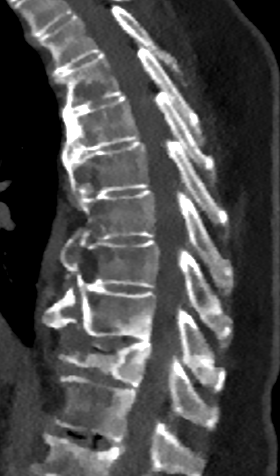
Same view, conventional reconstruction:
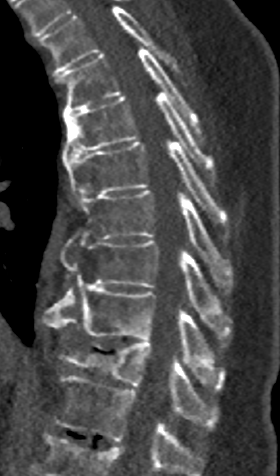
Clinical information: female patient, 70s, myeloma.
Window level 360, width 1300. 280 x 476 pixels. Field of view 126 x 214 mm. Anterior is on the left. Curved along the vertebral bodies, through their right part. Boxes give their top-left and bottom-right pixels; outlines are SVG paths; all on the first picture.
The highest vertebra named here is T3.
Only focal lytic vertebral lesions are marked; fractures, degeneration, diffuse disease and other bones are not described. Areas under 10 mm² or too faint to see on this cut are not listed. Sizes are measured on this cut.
First image: spine CT, sagittal reformat, 40 keV virtual monoenergetic image; non-contrast, dual-layer spectral CT.
Levels shown: T3 to L1.
Recorded lesions:
15 by 8 mm focal osteolytic lesion, at x1=73 y1=82 x2=105 y2=99. Focal osteolytic lesion, 14 by 9 mm, at x1=74 y1=167 x2=100 y2=191. Focal osteolytic lesion, 23 by 10 mm, seen as 2 separate areas, of which the first was measured, outline M92 231H99L102 234L96 238L95 242L85 247L99 253L97 257V272L93 278L88 281L82 276L79 268L81 262L79 253L85 246Z and x1=90 y1=202 x2=106 y2=215. 4 by 3 mm focal osteolytic lesion, at x1=90 y1=298 x2=98 y2=305. 11 by 8 mm focal osteolytic lesion, at x1=73 y1=344 x2=96 y2=361. 12 by 3 mm focal osteolytic lesion, at x1=101 y1=344 x2=128 y2=350.
Summary: six focal osteolytic lesions. The largest measures 23 by 10 mm.